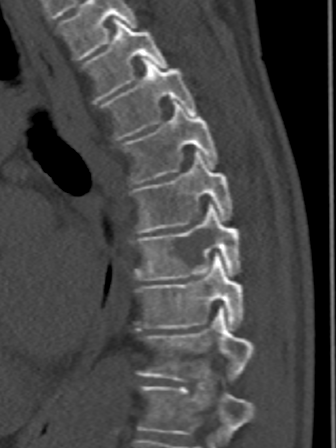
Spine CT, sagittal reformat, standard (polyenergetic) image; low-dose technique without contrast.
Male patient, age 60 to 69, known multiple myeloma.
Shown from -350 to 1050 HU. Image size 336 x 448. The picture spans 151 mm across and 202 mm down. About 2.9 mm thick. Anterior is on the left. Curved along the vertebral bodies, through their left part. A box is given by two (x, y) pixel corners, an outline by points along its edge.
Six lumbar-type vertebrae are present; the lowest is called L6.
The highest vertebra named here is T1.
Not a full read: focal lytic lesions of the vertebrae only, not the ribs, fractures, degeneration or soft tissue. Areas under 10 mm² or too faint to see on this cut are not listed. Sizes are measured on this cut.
Vertebrae in view: T1 to T11.
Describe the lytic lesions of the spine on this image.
Focal osteolytic lesion, 1.6 x 1.4 cm, at (171, 233)-(202, 266); about 60 HU inside.
In all, one focal osteolytic lesion on this image.